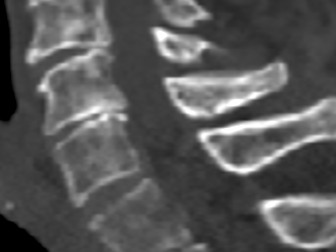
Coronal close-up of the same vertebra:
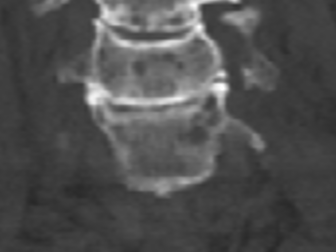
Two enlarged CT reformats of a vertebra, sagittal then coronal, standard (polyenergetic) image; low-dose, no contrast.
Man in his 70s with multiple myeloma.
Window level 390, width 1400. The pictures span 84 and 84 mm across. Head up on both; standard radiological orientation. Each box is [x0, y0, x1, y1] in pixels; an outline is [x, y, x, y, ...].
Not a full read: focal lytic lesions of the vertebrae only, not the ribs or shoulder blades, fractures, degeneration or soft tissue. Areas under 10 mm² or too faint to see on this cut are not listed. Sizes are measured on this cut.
The pictures show the cervical and thoracic spine.
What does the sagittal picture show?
0.6 x 0.4 cm focal osteolytic lesion, in 2 parts (size of the first), [65, 141, 82, 163] and [76, 171, 89, 192].
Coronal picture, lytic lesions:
1.5 x 0.8 cm focal osteolytic lesion, in 2 parts (size of the first), [131, 143, 185, 176] and [175, 126, 208, 145].